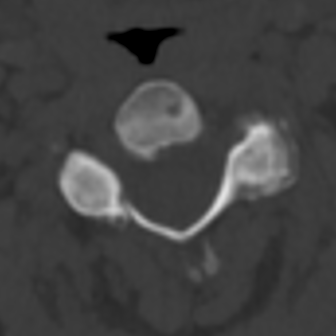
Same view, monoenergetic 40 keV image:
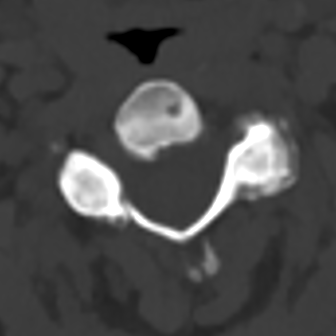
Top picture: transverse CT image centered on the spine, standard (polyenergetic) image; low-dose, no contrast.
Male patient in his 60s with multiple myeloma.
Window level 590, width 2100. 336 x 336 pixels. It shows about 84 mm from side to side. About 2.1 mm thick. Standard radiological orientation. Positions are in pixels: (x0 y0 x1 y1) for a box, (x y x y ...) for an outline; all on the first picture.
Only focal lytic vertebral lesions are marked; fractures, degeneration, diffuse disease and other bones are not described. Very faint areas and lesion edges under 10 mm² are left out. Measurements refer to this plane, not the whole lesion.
Region: cervical spine.
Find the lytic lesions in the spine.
No focal lytic lesion is marked on this image.